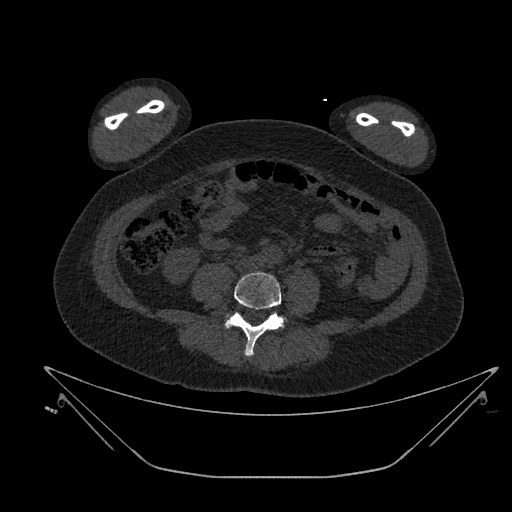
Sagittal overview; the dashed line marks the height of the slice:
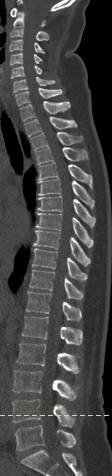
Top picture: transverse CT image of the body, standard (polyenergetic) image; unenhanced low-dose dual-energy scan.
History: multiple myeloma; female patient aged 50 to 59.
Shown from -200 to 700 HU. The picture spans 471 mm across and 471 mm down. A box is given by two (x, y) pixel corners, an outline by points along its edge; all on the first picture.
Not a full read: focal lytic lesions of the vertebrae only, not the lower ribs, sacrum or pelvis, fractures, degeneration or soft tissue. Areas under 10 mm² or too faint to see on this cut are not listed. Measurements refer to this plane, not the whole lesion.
The slice passes through L4.
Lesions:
No focal lytic lesion is marked on this image.